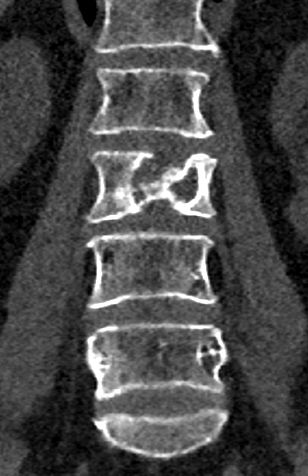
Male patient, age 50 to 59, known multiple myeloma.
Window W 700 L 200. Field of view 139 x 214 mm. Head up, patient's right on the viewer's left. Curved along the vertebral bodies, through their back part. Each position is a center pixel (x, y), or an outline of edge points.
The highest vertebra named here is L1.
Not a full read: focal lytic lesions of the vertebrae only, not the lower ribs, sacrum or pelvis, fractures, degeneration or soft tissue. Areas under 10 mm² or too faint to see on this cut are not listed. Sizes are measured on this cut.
Coronal reconstruction of a spine CT, conventional image; low-dose, no contrast.
The image shows L1 to L5.
Spine lesions on this image:
Focal osteolytic lesion, 17 mm, outline (127, 73) (133, 74) (137, 81) (137, 85) (132, 91) (130, 103) (112, 104) (112, 95) (122, 92) (121, 85); mean about 0 HU.
Focal osteolytic lesion, 5 mm, at center (114, 170).
Focal osteolytic lesion, 20 mm, seen as 3 separate areas, of which the first was measured, outline (149, 159) (154, 159) (165, 165) (165, 170) (157, 179) (150, 182) (143, 181) (139, 184) (138, 187) (143, 192) (144, 196) (137, 200) (134, 192) (137, 191) (138, 188) (132, 185) (131, 180) (134, 171), outline (191, 169) (194, 169) (196, 172) (196, 189) (193, 193) (193, 197) (186, 199) (178, 196) (171, 189) (171, 186) (186, 179) and center (159, 203); mean about 70 HU.
Focal osteolytic lesion, 7 mm, at center (107, 255).
Focal osteolytic lesion, 16 mm, outline (156, 254) (160, 254) (163, 258) (163, 260) (153, 268) (158, 271) (162, 283) (157, 289) (151, 289) (146, 284) (140, 283) (139, 281) (150, 273) (146, 270) (147, 264) (149, 258); mean about 20 HU.
Focal osteolytic lesion, 8 mm, at center (197, 286).
Focal osteolytic lesion, 7 mm, at center (152, 348).
Focal osteolytic lesion, 8 mm, at center (208, 364).